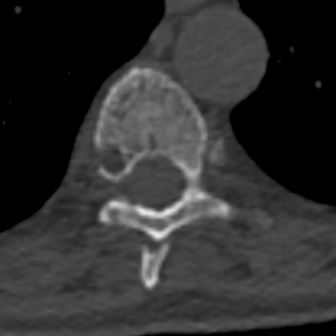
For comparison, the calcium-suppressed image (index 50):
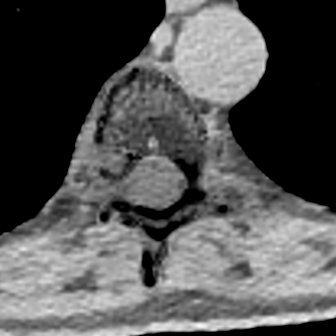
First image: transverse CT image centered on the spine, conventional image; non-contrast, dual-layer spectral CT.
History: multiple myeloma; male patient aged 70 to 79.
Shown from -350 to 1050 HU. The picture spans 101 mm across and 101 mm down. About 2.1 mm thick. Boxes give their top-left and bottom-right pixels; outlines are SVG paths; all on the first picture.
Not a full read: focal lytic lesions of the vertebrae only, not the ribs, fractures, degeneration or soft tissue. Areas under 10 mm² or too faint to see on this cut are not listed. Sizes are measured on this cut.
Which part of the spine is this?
Thoracic spine.
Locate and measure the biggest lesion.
9 x 7 mm lytic lesion, at x1=100 y1=143 x2=125 y2=172.
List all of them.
- 9 x 7 mm lytic lesion, at x1=100 y1=143 x2=125 y2=172.
- 5 x 2 mm lytic lesion, at x1=149 y1=134 x2=157 y2=149.